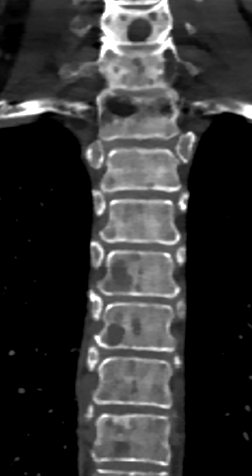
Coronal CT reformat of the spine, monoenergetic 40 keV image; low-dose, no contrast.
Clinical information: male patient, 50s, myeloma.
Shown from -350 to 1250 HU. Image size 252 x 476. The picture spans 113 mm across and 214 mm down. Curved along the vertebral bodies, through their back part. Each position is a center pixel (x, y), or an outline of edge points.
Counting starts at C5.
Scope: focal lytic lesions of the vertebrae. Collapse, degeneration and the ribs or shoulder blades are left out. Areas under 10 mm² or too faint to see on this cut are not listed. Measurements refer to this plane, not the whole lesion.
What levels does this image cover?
Levels shown: C5 to T8.
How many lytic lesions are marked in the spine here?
Twelve focal osteolytic lesions.
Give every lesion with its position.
- 12 mm focal osteolytic lesion, outline (135, 19) (146, 20) (150, 25) (150, 33) (144, 40) (132, 41) (127, 37) (127, 29).
- 14 mm focal osteolytic lesion, outline (167, 49) (172, 51) (174, 58) (180, 64) (178, 69) (168, 80) (164, 78) (164, 68) (166, 66) (164, 52).
- 18 mm focal osteolytic lesion, outline (108, 96) (115, 96) (121, 100) (127, 100) (131, 104) (136, 105) (137, 110) (126, 117) (112, 114) (111, 121) (101, 125) (101, 115) (106, 109) (105, 101).
- 6 mm focal osteolytic lesion, at center (165, 108).
- 6 mm focal osteolytic lesion, at center (109, 232).
- 4 mm focal osteolytic lesion, at center (170, 235).
- 15 mm focal osteolytic lesion, outline (116, 260) (121, 260) (126, 267) (126, 272) (130, 276) (130, 284) (125, 290) (106, 290) (105, 284) (112, 278) (111, 266).
- 13 mm focal osteolytic lesion, outline (115, 318) (119, 318) (117, 323) (124, 329) (124, 335) (120, 342) (110, 345) (105, 341) (105, 338) (108, 334) (108, 327) (115, 322).
- 8 mm focal osteolytic lesion, at center (135, 326).
- 6 mm focal osteolytic lesion, at center (105, 394).
- 9 mm focal osteolytic lesion, at center (121, 449).
- 4 mm focal osteolytic lesion, at center (118, 429).